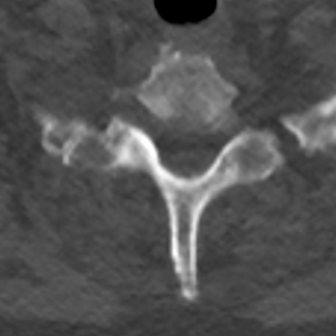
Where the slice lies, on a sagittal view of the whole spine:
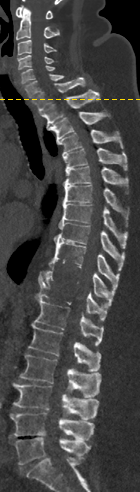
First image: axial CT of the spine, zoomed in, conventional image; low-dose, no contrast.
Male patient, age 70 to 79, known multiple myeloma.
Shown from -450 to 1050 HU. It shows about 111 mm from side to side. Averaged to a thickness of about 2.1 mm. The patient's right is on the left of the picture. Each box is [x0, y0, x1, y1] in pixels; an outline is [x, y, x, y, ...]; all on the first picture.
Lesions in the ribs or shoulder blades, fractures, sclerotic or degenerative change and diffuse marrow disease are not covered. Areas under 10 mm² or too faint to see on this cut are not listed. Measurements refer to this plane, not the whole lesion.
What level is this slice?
Levels in the slice: C7 and T1.
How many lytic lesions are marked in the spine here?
No lytic lesion is recorded on this cut.